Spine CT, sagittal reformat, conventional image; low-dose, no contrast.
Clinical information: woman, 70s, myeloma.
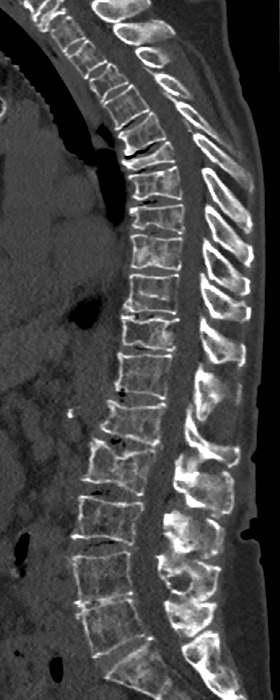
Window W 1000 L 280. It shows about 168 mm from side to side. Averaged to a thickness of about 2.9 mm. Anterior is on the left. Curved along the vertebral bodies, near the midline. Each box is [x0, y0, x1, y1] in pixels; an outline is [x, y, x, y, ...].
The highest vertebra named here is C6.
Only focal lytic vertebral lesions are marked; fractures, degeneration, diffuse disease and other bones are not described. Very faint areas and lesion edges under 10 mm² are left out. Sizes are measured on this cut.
The image shows C6 to L5.
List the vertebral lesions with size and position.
- Partly shown osteolytic lesion, at [31, 0, 42, 9].
- 5 by 3 mm osteolytic lesion, at [80, 65, 86, 72].
- 12 by 9 mm osteolytic lesion, at [94, 76, 108, 94].
- 14 by 8 mm osteolytic lesion, at [107, 101, 126, 120].
- 9 by 4 mm osteolytic lesion, at [129, 90, 139, 103].
- 9 by 7 mm osteolytic lesion, at [149, 125, 160, 139].
- 5 by 3 mm osteolytic lesion, in 2 parts (size of the first), [156, 182, 161, 189] and [140, 186, 145, 191].
- 12 by 6 mm osteolytic lesion, at [140, 211, 158, 221].
- 6 by 3 mm osteolytic lesion, at [165, 209, 170, 218].
- 19 by 6 mm osteolytic lesion, in 2 parts (size of the first), [167, 277, 178, 308] and [133, 279, 145, 299].
- 17 by 12 mm osteolytic lesion, at [127, 322, 153, 341].
- 10 by 6 mm osteolytic lesion, in 2 parts (size of the first), [143, 420, 152, 435] and [110, 418, 115, 427].
- 21 by 12 mm osteolytic lesion, in 3 parts (size of the first), [94, 448, 116, 479], [125, 459, 132, 468] and [140, 456, 147, 462].
- 18 by 10 mm osteolytic lesion, in 3 parts (size of the first), [83, 518, 112, 534], [83, 501, 99, 516] and [122, 513, 131, 532].
- 24 by 12 mm osteolytic lesion, in 2 parts (size of the first), outline [124, 563, 123, 574, 127, 580, 127, 584, 123, 583, 119, 587, 115, 588, 109, 594, 100, 594, 98, 580, 101, 576, 109, 576, 114, 578, 119, 577, 120, 573, 116, 568, 121, 567] and [78, 559, 90, 595].
- 14 by 11 mm osteolytic lesion, at [169, 572, 191, 589].
- 15 by 8 mm osteolytic lesion, in 2 parts (size of the first), [91, 634, 113, 648] and [88, 610, 96, 620].
- 9 by 4 mm osteolytic lesion, at [127, 605, 133, 619].